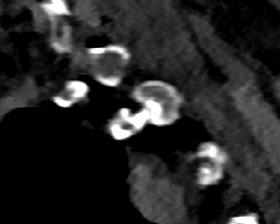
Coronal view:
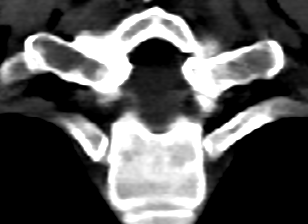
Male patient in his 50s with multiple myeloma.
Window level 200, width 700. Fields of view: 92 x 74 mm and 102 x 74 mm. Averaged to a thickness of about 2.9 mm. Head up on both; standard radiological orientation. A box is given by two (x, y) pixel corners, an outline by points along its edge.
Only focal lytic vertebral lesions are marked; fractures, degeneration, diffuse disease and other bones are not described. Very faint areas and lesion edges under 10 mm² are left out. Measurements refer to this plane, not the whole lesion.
Spine CT, one level in sagittal and coronal reformats, monoenergetic 40 keV image; low-dose, no contrast.
Cervical and thoracic spine.
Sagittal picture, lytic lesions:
8 mm osteolytic lesion, at (97, 53)-(121, 72).
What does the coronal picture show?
Osteolytic lesion, 12 mm, at (50, 47)-(84, 66).
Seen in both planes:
Sagittal (97, 53)-(121, 72) matches coronal (50, 47)-(84, 66); AP 8 mm, transverse 11 mm, craniocaudal 6 mm.